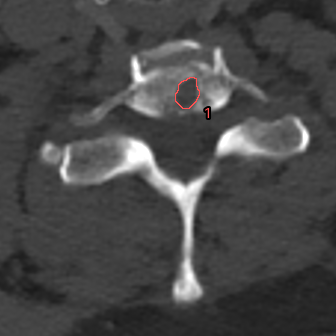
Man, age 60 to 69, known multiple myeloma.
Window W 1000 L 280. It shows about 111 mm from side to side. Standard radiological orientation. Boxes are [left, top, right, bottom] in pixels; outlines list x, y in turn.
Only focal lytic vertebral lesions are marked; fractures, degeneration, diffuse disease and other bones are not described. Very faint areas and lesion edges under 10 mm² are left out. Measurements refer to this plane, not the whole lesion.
Axial CT slice, enlarged on the vertebra, monoenergetic 80 keV image; low-dose, no contrast.
Cervical and thoracic spine.
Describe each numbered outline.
1. 10 mm lytic lesion, at [176, 78, 198, 107].